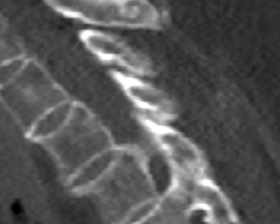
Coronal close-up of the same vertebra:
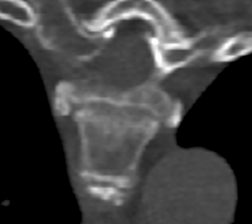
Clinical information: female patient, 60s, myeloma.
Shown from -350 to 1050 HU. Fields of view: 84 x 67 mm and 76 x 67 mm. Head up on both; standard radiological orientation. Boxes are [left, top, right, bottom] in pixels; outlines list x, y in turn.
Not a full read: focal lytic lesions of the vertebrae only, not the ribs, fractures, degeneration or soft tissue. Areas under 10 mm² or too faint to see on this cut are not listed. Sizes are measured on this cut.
Two enlarged CT reformats of a vertebra, sagittal then coronal, conventional reconstruction; low-dose technique without contrast.
Thoracic spine.
The pictures are centered on T3. Neighbors in view: T1, T2, T4 and T5.
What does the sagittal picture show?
| Label | Size on this cut | Position |
|---|---|---|
| lytic lesion | 1.3 x 0.4 cm | outline [8, 87, 30, 109, 33, 116, 29, 123, 22, 122, 18, 111, 10, 107, 3, 96, 3, 91] |
| lytic lesion | 1.4 x 1.0 cm | outline [74, 126, 81, 129, 75, 139, 90, 138, 100, 146, 95, 151, 83, 151, 77, 165, 69, 171, 69, 165, 63, 159, 63, 152, 57, 145, 63, 135, 72, 134] |
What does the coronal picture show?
| Finding | Size | Location |
|---|---|---|
| lytic lesion | 1.6 x 0.8 cm | outline [136, 134, 140, 134, 141, 137, 128, 171, 104, 172, 100, 164, 105, 162, 107, 153, 119, 147, 127, 136] |
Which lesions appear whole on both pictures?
The lesion at [57, 126, 100, 171] (sagittal) is the one at [100, 134, 141, 173] (coronal).